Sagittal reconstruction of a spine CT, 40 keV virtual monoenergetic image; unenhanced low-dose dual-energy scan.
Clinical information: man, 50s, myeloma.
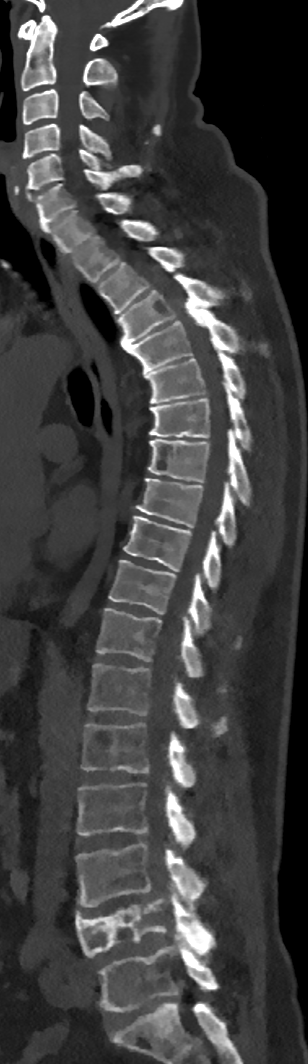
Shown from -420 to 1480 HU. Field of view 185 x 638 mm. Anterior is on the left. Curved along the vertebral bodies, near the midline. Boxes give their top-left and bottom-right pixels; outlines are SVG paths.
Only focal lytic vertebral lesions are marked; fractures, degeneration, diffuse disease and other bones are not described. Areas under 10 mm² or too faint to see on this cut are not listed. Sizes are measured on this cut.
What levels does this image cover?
The image shows C1 to L5.
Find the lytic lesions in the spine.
0.8 x 0.3 cm osteolytic lesion, at x1=30 y1=56 x2=35 y2=69.
0.5 x 0.3 cm osteolytic lesion, at x1=94 y1=265 x2=102 y2=270.
1.0 x 0.6 cm osteolytic lesion, at x1=154 y1=299 x2=167 y2=314.
1.7 x 0.7 cm osteolytic lesion, at x1=157 y1=445 x2=170 y2=470.
0.7 x 0.5 cm osteolytic lesion, at x1=155 y1=548 x2=164 y2=556.
1.2 x 1.0 cm osteolytic lesion, at x1=95 y1=730 x2=112 y2=749.
1.2 x 0.8 cm osteolytic lesion, at x1=89 y1=934 x2=105 y2=948.
1.6 x 0.8 cm osteolytic lesion, at x1=137 y1=913 x2=161 y2=928.
1.0 x 0.7 cm osteolytic lesion, in 2 parts (size of the first), x1=157 y1=959 x2=168 y2=972 and x1=157 y1=977 x2=167 y2=987.